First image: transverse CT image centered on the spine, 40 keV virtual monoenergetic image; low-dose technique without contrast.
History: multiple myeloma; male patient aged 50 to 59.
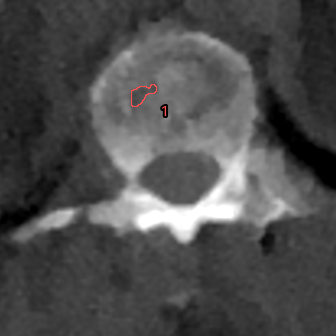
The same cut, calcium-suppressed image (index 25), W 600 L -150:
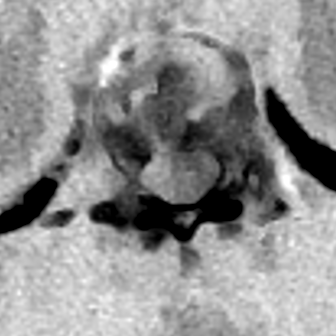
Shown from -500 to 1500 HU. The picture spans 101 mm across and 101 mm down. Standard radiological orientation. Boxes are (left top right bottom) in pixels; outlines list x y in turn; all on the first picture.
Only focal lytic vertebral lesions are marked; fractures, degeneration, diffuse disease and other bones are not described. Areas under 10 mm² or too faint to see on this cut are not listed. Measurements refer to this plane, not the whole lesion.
The slice lies in the thoracic spine.
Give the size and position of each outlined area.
1. 0.9 x 0.4 cm lytic lesion, at (132 85 155 105).